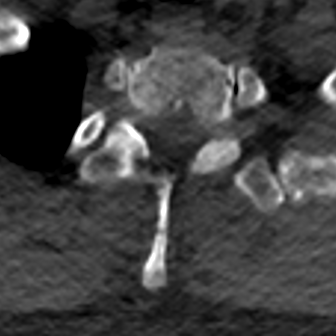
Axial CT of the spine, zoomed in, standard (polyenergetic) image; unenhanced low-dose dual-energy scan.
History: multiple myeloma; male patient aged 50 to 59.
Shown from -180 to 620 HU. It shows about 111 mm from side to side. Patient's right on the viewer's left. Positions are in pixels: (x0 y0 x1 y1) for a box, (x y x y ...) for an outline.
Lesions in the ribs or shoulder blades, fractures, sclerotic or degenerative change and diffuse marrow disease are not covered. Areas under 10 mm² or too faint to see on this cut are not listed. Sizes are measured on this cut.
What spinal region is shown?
Thoracic spine.
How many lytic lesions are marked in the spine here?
One focal osteolytic lesion.
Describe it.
1.1 x 0.6 cm focal osteolytic lesion, outline (206 68 212 70 215 75 206 87 195 93 194 98 190 94 190 79 203 76).